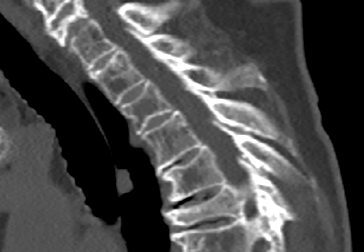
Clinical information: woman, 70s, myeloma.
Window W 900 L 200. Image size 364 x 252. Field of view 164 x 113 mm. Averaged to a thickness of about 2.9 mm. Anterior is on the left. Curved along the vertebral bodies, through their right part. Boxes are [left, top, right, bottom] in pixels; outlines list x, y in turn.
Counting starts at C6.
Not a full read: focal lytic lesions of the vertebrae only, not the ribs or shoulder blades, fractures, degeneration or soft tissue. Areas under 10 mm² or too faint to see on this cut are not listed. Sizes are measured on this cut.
Sagittal CT reformat of the spine, monoenergetic 80 keV image; low-dose technique without contrast.
The image shows C6 to T7.
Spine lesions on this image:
- Partly shown focal lytic lesion, at [43, 0, 54, 11].
- 11 x 5 mm focal lytic lesion, at [89, 28, 104, 49].
- 8 x 6 mm focal lytic lesion, at [108, 78, 126, 92].
- 14 x 9 mm focal lytic lesion, at [132, 98, 157, 125].
- 9 x 3 mm focal lytic lesion, at [162, 129, 171, 148].
- 11 x 9 mm focal lytic lesion, at [182, 169, 201, 191].
- Partly shown focal lytic lesion, at [205, 232, 233, 251].